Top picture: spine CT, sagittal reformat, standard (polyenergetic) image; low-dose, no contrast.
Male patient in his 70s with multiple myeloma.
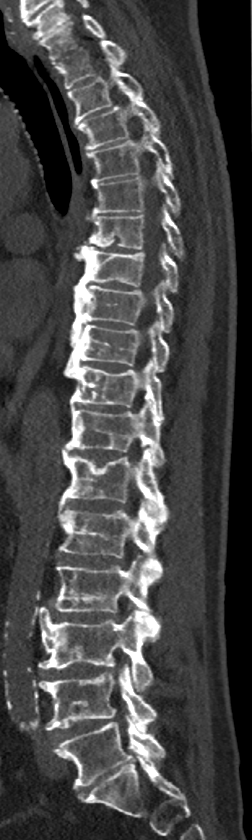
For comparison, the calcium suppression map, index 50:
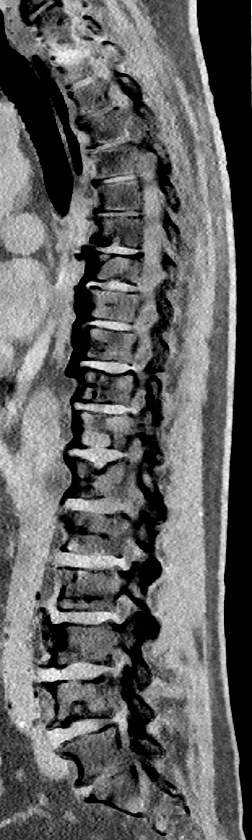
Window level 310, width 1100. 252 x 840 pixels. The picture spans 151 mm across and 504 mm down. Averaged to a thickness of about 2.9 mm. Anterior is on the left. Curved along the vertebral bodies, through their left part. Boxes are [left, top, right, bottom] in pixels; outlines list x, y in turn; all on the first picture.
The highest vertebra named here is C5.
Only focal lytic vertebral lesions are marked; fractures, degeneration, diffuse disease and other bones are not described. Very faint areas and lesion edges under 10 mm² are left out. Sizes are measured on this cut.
Vertebrae in view: C5 to L5.
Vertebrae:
C5: [19, 0, 51, 17]
C6: [23, 0, 88, 38]
C7: [39, 15, 105, 59]
T1: [54, 41, 126, 89]
T2: [68, 64, 142, 123]
T3: [78, 92, 160, 149]
T4: [88, 122, 171, 181]
T5: [92, 164, 180, 214]
T6: [89, 206, 183, 255]
T7: [76, 246, 178, 291]
T8: [72, 282, 173, 331]
T9: [65, 323, 168, 372]
T10: [64, 361, 163, 420]
T11: [64, 397, 164, 465]
T12: [60, 448, 167, 522]
L1: [59, 502, 162, 583]
L2: [55, 556, 158, 636]
L3: [39, 608, 152, 690]
L4: [39, 665, 156, 732]
L5: [54, 718, 165, 787]
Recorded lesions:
[{"label": "osteolytic lesion", "size": "7 x 5 mm", "location": "[64, 59, 74, 66]"},
{"label": "osteolytic lesion", "size": "9 x 4 mm", "location": "[113, 152, 119, 166]"},
{"label": "osteolytic lesion", "size": "9 x 6 mm", "location": "[103, 220, 113, 233]"},
{"label": "osteolytic lesion", "size": "6 x 3 mm", "location": "[119, 382, 123, 391]"},
{"label": "osteolytic lesion", "size": "17 x 11 mm", "location": "in 2 parts (size of the first), outline [87, 426, 94, 432, 107, 435, 108, 443, 105, 445, 100, 445, 98, 443, 94, 445, 83, 443, 83, 435] and [83, 413, 92, 423]"},
{"label": "osteolytic lesion", "size": "7 x 5 mm", "location": "[68, 540, 78, 549]"},
{"label": "osteolytic lesion", "size": "9 x 5 mm", "location": "[63, 571, 71, 585]"},
{"label": "osteolytic lesion", "size": "26 x 16 mm", "location": "outline [74, 682, 80, 687, 87, 685, 91, 685, 93, 687, 95, 691, 95, 697, 93, 699, 96, 706, 95, 710, 91, 709, 87, 700, 88, 696, 86, 694, 79, 700, 72, 700, 67, 708, 63, 706, 62, 699, 57, 693, 63, 684, 67, 685]"}]